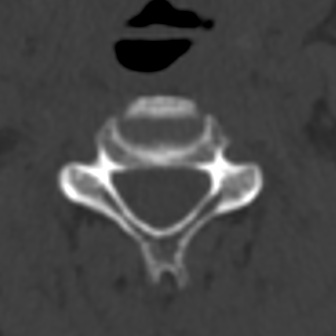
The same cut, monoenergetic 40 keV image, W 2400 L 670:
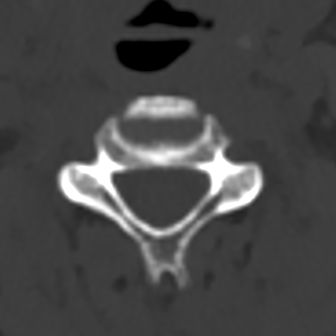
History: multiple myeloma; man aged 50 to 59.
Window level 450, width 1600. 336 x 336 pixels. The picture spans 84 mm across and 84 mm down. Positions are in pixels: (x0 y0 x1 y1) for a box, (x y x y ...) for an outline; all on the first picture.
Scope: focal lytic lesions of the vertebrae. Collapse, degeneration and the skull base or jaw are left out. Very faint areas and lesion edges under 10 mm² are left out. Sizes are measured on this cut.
Top picture: spine CT, axial close-up, conventional image; non-contrast, dual-layer spectral CT.
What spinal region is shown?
Region: cervical spine.
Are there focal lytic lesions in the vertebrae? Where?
No lytic lesion is recorded on this cut.